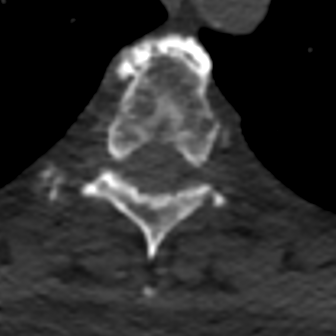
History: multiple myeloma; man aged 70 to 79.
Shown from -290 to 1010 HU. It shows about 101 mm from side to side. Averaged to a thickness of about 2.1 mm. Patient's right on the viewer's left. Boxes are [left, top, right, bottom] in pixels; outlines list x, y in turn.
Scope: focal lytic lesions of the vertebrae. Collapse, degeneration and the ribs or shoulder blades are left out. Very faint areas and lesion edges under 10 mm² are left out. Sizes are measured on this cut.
Axial CT slice, enlarged on the vertebra, standard (polyenergetic) image; unenhanced low-dose dual-energy scan.
Region: thoracic spine.
Level: T4.
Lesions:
8 x 6 mm focal osteolytic lesion, at [133, 89, 153, 117].
14 x 7 mm focal osteolytic lesion, outline [162, 60, 172, 64, 173, 71, 180, 81, 189, 87, 188, 94, 180, 95, 168, 85, 161, 84, 156, 76, 148, 74, 148, 71]; mean about 60 HU.
6 x 3 mm focal osteolytic lesion, at [200, 119, 212, 136].